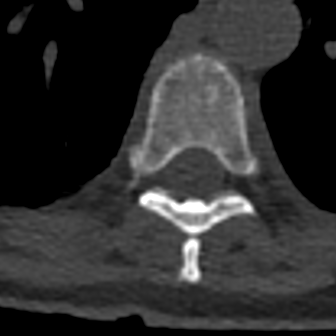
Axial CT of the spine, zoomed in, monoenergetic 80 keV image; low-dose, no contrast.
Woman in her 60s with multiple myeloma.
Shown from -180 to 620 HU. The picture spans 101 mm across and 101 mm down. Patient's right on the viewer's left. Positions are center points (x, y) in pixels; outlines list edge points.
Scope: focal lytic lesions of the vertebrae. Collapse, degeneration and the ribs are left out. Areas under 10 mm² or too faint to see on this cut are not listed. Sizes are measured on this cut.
Region: thoracic spine.
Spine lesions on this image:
4 mm focal lytic lesion, at center (236, 154).
Summary: one focal lytic lesion.